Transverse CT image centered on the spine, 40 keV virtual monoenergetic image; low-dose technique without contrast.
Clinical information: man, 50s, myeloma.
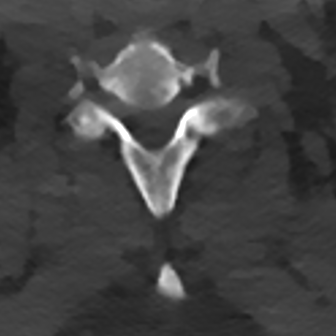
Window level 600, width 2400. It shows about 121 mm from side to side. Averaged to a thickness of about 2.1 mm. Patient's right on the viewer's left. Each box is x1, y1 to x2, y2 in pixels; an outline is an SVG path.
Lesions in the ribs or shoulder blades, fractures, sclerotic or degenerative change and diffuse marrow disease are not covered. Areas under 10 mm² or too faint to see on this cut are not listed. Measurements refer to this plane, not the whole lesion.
The slice lies in the cervical and thoracic spine.
Lesions:
No focal lytic lesion is marked on this image.